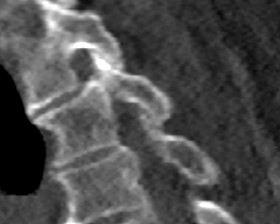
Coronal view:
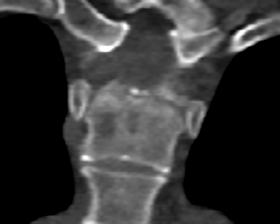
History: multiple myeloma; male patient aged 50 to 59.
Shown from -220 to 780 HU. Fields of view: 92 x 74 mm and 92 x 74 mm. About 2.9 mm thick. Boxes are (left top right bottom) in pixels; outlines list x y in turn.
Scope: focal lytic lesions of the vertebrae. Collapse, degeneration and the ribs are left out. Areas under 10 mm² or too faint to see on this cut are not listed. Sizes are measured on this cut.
Sagittal and coronal CT close-ups of one vertebra, conventional reconstruction; non-contrast, dual-layer spectral CT.
The pictures show the thoracic spine.
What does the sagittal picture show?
[{"label": "osteolytic lesion", "size": "9 x 6 mm", "location": "(46 51 65 78)"},
{"label": "osteolytic lesion", "size": "20 x 8 mm", "location": "(52 110 112 134)"}]
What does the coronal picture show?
[{"label": "osteolytic lesion", "size": "8 x 6 mm", "location": "(97 114 114 137)"}]
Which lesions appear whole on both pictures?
Sagittal (52 110 112 134) matches coronal (97 114 114 137); AP 20 mm, transverse 6 mm, craniocaudal 8 mm.